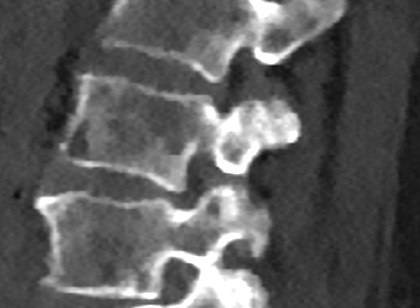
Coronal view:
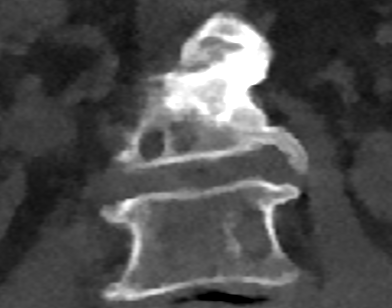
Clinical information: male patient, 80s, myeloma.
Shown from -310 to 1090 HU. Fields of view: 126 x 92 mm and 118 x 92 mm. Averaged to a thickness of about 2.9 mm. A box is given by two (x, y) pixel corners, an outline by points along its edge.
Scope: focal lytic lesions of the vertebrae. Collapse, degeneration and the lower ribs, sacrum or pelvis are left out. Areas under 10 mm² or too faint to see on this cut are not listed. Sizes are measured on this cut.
Spine CT, one level in sagittal and coronal reformats, 40 keV virtual monoenergetic image; non-contrast, dual-layer spectral CT.
The pictures show the lumbar spine.
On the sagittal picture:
- 11 x 6 mm osteolytic lesion, at (67, 123)-(88, 158).
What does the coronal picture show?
- 10 x 8 mm osteolytic lesion, at (139, 127)-(164, 159).
- 16 x 8 mm osteolytic lesion, at (243, 209)-(269, 261).
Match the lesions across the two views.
The lesion at (67, 123)-(88, 158) (sagittal) is the one at (139, 127)-(164, 159) (coronal): 6 mm front to back, 8 mm side to side, 11 mm tall.